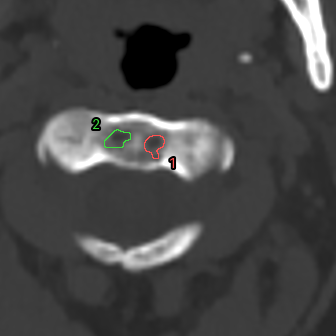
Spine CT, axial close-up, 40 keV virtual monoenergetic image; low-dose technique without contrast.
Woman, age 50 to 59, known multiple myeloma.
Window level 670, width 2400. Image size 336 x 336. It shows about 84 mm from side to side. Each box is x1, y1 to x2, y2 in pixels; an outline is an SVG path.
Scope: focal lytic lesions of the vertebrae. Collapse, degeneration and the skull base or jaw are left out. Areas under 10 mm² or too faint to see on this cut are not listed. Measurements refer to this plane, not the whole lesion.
The slice cuts parts of C1 and C2.
C2 lies at x1=42 y1=111 x2=218 y2=176.
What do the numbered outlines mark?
1. 5 mm osteolytic lesion, at x1=145 y1=136 x2=163 y2=157.
2. Osteolytic lesion, 7 mm, at x1=105 y1=130 x2=129 y2=146.